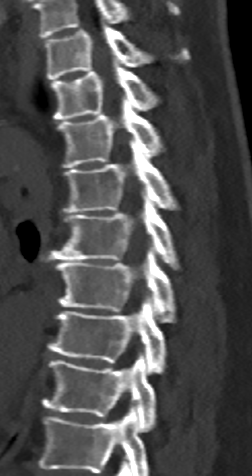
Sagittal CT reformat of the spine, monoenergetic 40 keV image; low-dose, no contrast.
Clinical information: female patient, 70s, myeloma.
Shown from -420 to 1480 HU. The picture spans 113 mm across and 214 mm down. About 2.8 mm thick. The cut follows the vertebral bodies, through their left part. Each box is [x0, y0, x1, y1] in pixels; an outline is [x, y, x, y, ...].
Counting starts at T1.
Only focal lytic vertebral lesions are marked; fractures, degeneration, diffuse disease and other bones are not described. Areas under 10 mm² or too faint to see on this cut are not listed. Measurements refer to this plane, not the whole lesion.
The image shows T1 to T10.
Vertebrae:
T1: [33, 0, 176, 37]
T2: [45, 27, 184, 78]
T3: [52, 69, 155, 119]
T4: [59, 101, 163, 167]
T5: [65, 145, 174, 212]
T6: [51, 200, 178, 268]
T7: [56, 253, 174, 321]
T8: [49, 303, 166, 372]
T9: [43, 356, 155, 430]
T10: [39, 408, 149, 475]
Findings:
Lytic lesion, 6 by 3 mm, at [118, 42, 128, 52].
Lytic lesion, 7 by 4 mm, at [86, 94, 95, 108].